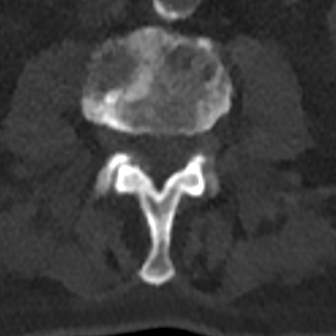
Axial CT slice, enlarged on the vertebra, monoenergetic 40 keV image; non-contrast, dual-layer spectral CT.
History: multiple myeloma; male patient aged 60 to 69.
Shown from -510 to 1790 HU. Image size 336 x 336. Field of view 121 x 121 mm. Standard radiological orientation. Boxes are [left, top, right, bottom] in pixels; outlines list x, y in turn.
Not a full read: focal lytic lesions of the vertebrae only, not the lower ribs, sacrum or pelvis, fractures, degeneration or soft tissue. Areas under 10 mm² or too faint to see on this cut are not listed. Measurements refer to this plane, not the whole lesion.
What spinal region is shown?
Region: lumbar spine.
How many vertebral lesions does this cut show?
One focal lytic lesion.
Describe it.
Focal lytic lesion, 11 mm, seen as 2 separate areas, of which the first was measured, outline [180, 45, 187, 46, 193, 57, 190, 60, 188, 70, 179, 69, 176, 73, 175, 63, 170, 62, 170, 54] and [202, 63, 212, 80].